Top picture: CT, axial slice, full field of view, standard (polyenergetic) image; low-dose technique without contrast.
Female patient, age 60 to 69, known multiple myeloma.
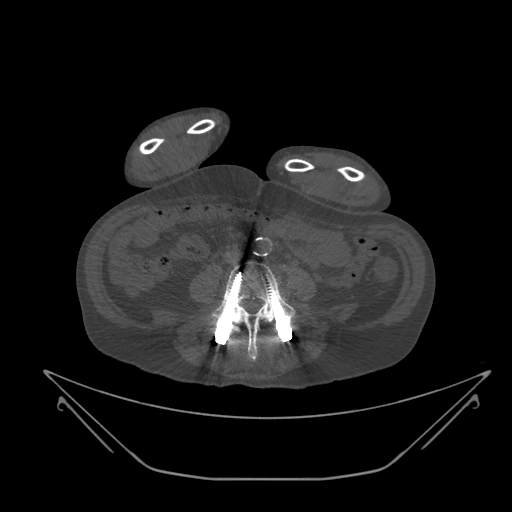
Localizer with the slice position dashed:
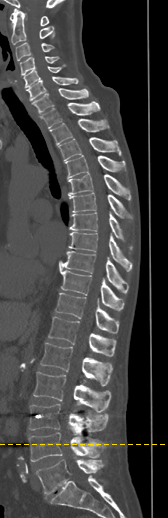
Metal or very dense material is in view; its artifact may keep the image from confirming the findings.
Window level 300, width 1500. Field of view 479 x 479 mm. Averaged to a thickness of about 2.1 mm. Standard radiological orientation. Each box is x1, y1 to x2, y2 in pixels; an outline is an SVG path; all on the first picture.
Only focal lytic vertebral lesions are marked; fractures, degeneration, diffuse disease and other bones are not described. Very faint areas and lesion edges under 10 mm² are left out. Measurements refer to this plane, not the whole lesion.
This is L4.
Recorded lesions:
No focal lytic lesion is marked on this image.